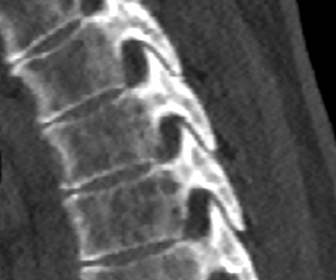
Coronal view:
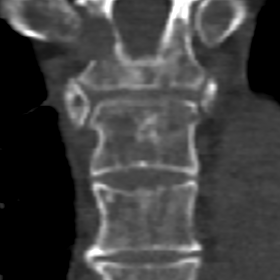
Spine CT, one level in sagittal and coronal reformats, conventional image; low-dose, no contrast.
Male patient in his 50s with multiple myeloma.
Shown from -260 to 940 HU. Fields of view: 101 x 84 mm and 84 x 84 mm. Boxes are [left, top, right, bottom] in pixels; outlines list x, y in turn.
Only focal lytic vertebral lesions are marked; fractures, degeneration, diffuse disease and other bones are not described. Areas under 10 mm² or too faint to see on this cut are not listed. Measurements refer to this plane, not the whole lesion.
Thoracic spine.
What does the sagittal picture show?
| Finding | Size | Location |
|---|---|---|
| osteolytic lesion | partly visible | outline [0, 0, 37, 0, 56, 15, 57, 20, 43, 22, 41, 33, 36, 34, 27, 45, 21, 45, 16, 37, 21, 36, 23, 31, 9, 17, 12, 15, 11, 12, 0, 6] |
| osteolytic lesion | 19 mm | outline [78, 40, 82, 41, 86, 48, 86, 58, 80, 69, 89, 80, 89, 86, 71, 95, 62, 87, 58, 71, 51, 62, 44, 67, 31, 67, 30, 63, 47, 60, 52, 54, 66, 54] |
| osteolytic lesion | 22 mm | outline [106, 105, 124, 112, 118, 117, 118, 127, 123, 137, 85, 138, 85, 144, 93, 150, 97, 150, 99, 144, 106, 147, 109, 167, 81, 169, 81, 157, 71, 146, 71, 136, 65, 130, 76, 128, 86, 137, 88, 134, 84, 123, 94, 115, 104, 114, 103, 108] |
| osteolytic lesion | 17 mm | seen as 2 separate areas, of which the first was measured, [110, 181, 159, 229] and [170, 209, 184, 225] |
| osteolytic lesion | 6 mm | [160, 177, 177, 193] |
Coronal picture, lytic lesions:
| Label | Size on this cut | Position |
|---|---|---|
| osteolytic lesion | 21 mm | seen as 3 separate areas, of which the first was measured, outline [128, 112, 138, 113, 131, 135, 136, 142, 147, 142, 152, 145, 155, 151, 152, 159, 134, 159, 128, 155, 120, 161, 117, 154, 110, 153, 106, 148, 115, 131, 104, 118, 99, 117, 100, 113], outline [170, 101, 180, 103, 193, 117, 178, 133, 158, 133, 166, 128] and [164, 140, 187, 163] |
| osteolytic lesion | 10 mm | [109, 195, 140, 219] |